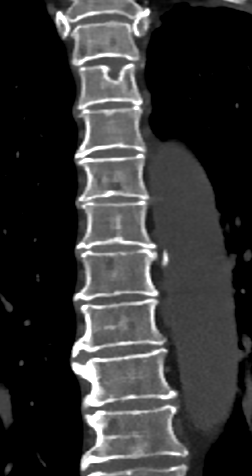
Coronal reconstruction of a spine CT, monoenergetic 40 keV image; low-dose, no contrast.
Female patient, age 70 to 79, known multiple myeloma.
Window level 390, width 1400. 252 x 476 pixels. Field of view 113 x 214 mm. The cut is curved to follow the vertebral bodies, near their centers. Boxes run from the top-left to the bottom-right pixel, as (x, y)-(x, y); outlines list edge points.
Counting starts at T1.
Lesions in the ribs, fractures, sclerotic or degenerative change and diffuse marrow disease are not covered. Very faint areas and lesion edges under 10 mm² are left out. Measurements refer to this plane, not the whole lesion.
The image shows T1 to T11.
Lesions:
5 by 3 mm osteolytic lesion, at (79, 45)-(86, 55). Osteolytic lesion, 6 by 3 mm, at (126, 76)-(132, 88). Osteolytic lesion, 5 by 3 mm, at (112, 183)-(121, 189). 9 by 6 mm osteolytic lesion, at (104, 419)-(119, 434).
In all, four osteolytic lesions on this image. Largest: 9 by 6 mm.